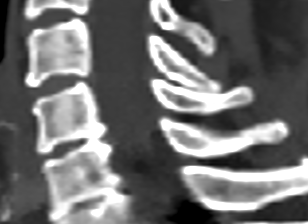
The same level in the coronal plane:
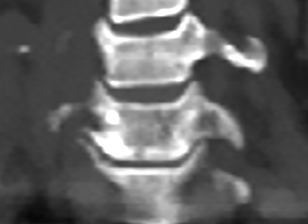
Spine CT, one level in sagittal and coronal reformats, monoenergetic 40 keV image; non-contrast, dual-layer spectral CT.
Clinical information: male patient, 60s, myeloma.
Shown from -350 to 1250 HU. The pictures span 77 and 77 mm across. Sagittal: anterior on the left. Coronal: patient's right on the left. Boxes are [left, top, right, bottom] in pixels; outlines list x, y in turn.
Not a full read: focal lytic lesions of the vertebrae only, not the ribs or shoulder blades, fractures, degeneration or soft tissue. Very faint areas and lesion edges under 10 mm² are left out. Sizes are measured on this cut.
Cervical spine.
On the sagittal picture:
No lytic lesion is recorded on this cut.
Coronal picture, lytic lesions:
No focal lytic lesion is marked on this image.